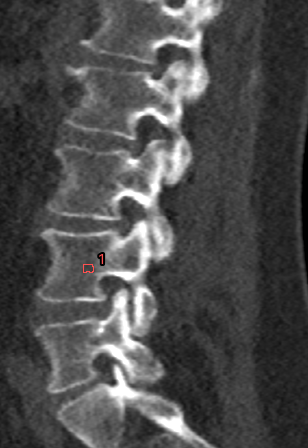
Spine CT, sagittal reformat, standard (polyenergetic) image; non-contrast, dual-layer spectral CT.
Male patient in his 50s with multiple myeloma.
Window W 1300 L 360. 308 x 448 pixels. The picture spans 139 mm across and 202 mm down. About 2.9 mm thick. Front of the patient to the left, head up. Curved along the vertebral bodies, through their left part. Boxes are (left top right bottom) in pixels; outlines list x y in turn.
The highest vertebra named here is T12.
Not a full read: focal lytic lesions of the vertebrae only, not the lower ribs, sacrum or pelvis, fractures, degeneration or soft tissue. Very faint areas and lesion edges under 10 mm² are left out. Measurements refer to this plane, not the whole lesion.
The image shows T12 to L5.
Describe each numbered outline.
1. Osteolytic lesion, 4 by 3 mm, at (84 265 92 271).